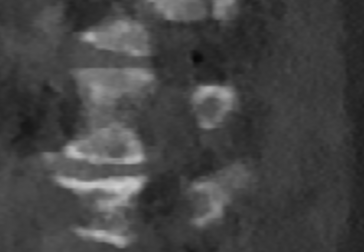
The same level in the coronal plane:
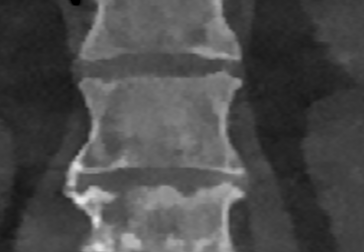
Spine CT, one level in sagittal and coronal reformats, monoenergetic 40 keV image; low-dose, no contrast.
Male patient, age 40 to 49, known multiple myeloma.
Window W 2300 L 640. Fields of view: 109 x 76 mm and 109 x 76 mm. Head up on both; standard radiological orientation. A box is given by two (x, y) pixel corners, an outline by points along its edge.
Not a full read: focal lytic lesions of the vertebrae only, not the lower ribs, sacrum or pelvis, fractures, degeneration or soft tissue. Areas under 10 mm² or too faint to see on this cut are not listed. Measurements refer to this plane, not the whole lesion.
The pictures show the thoracic and lumbar spine.
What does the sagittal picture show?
Focal lytic lesion, 6 x 4 mm, at (109, 140)-(125, 157). 4 x 3 mm focal lytic lesion, at (88, 191)-(102, 201).
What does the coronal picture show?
6 x 5 mm focal lytic lesion, at (190, 28)-(205, 43). Focal lytic lesion, 6 x 4 mm, at (84, 149)-(97, 167). 12 x 7 mm focal lytic lesion, at (102, 132)-(141, 155). 9 x 8 mm focal lytic lesion, at (102, 197)-(130, 224).
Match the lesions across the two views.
Sagittal (109, 140)-(125, 157) matches coronal (84, 149)-(97, 167); AP 5 mm, transverse 4 mm, craniocaudal 6 mm.
Sagittal (88, 191)-(102, 201) matches coronal (102, 197)-(130, 224); AP 4 mm, transverse 8 mm, craniocaudal 8 mm.